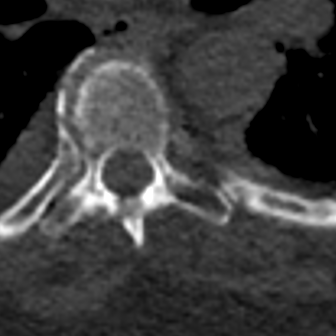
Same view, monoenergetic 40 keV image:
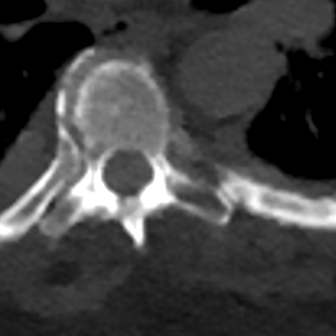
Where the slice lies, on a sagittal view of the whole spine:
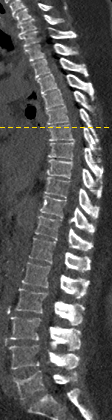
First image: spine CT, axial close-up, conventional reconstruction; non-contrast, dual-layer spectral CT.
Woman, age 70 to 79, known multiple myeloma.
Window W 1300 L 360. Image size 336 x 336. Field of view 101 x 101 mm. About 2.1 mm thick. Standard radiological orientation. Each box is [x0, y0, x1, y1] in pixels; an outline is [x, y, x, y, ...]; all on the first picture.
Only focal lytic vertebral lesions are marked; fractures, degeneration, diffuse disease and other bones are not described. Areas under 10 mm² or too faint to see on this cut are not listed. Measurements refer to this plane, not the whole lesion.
The slice cuts parts of T5 and T6.
The vertebra's cross-section is at [39, 59, 230, 237].
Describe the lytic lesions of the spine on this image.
No focal lytic lesion is marked on this image.